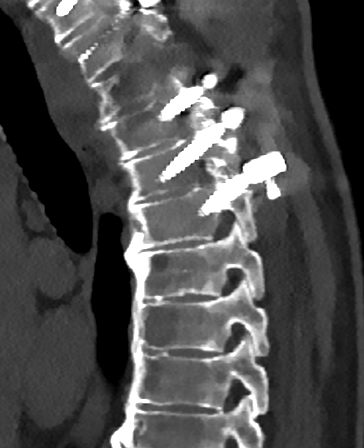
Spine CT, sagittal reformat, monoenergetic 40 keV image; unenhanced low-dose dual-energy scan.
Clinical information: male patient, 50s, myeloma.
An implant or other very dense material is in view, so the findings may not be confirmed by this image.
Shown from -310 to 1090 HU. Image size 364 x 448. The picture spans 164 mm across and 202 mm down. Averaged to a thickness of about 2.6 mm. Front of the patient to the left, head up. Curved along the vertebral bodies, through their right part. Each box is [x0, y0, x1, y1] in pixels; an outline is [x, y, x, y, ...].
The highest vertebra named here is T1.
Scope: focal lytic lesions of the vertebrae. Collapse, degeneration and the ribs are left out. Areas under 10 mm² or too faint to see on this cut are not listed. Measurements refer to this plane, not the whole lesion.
Vertebrae in view: T1 to T10.
Levels:
T1: [38, 0, 95, 41]; T2: [61, 10, 165, 80]; T3: [92, 61, 156, 121]; T4: [102, 99, 213, 159]; T5: [123, 139, 236, 203]; T6: [125, 185, 257, 258]; T7: [128, 224, 264, 315]; T8: [133, 281, 268, 355]; T9: [129, 339, 268, 414]; T10: [115, 398, 264, 447]
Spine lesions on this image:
- 11 mm focal osteolytic lesion, in 2 parts (size of the first), [147, 276, 170, 292] and [151, 254, 168, 272].
- 19 mm focal osteolytic lesion, at [145, 307, 177, 346].
- 14 mm focal osteolytic lesion, at [143, 361, 162, 391].